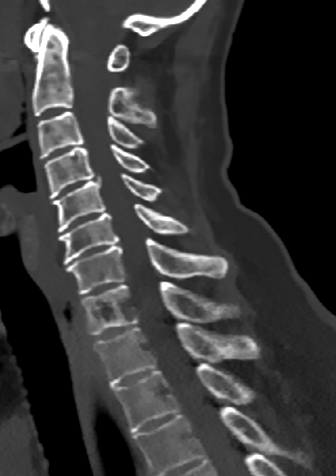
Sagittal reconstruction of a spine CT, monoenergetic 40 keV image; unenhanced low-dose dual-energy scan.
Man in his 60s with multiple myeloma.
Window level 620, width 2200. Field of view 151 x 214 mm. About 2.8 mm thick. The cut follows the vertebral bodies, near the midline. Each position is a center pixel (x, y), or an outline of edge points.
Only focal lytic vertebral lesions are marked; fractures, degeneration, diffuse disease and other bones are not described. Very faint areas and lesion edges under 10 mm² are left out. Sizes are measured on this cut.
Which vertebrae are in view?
Levels shown: C1 to T5.
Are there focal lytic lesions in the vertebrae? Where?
Lytic lesion, 0.9 x 0.7 cm, at center (80, 241).
Lytic lesion, 0.8 x 0.5 cm, at center (107, 311).
Lytic lesion, 0.9 x 0.6 cm, at center (128, 312).